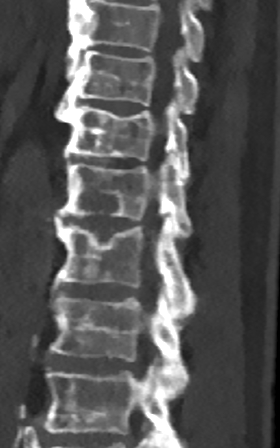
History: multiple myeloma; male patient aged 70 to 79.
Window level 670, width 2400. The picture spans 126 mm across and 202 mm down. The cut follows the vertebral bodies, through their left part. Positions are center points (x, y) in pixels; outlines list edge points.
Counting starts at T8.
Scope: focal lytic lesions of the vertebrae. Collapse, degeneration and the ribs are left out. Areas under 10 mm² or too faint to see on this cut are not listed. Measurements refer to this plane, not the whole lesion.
Sagittal reconstruction of a spine CT, monoenergetic 40 keV image; low-dose, no contrast.
Vertebrae in view: T8 to L3.
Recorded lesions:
- Focal osteolytic lesion, 7 x 6 mm, seen as 2 separate areas, of which the first was measured, center (90, 119) and center (89, 139).
- Focal osteolytic lesion, 8 x 3 mm, at center (133, 131).
- Focal osteolytic lesion, 25 x 16 mm, at center (98, 190).
- Focal osteolytic lesion, 7 x 5 mm, at center (70, 343).
- Focal osteolytic lesion, 10 x 6 mm, at center (62, 388).